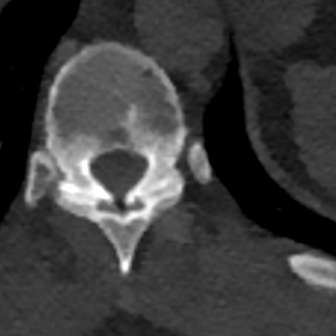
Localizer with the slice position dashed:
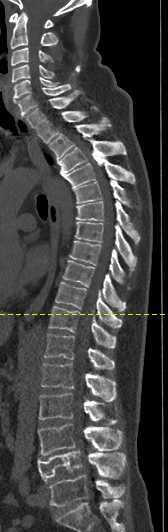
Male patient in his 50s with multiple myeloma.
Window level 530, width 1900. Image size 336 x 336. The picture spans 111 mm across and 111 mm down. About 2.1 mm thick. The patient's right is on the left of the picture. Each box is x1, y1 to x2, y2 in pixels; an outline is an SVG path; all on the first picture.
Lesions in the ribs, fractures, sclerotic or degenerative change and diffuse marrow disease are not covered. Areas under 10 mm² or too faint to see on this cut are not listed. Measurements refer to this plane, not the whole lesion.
Top picture: axial CT slice, enlarged on the vertebra, monoenergetic 40 keV image; non-contrast, dual-layer spectral CT.
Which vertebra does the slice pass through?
The slice cuts parts of T10 and T11.
T11 lies at x1=46 y1=42 x2=187 y2=203.
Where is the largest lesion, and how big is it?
No lytic lesion was outlined on this cut.